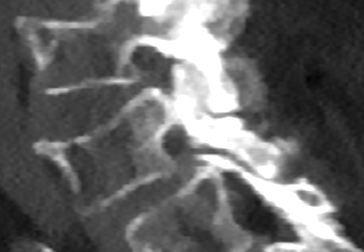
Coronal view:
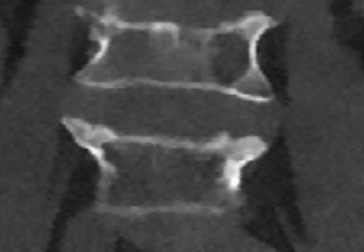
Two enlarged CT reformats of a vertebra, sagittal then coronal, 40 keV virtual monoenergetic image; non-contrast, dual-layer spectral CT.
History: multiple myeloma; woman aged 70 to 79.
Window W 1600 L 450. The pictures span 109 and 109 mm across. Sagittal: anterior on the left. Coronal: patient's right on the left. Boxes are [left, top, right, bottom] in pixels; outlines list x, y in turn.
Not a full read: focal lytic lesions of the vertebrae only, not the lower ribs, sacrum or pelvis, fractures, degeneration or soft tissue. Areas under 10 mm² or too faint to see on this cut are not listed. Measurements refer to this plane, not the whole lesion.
The pictures show the lumbar spine.
The pictures are centered on L4. Also in view: L2, L3 and L5.
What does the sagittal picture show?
- Focal lytic lesion, 14 x 7 mm, outline [72, 145, 85, 150, 92, 157, 91, 161, 96, 168, 87, 175, 92, 183, 86, 189, 81, 188, 78, 173, 68, 160].
- Focal lytic lesion, 8 x 5 mm, at [104, 127, 131, 145].
- Focal lytic lesion, partly visible, outline [184, 225, 208, 231, 215, 241, 221, 243, 222, 251, 203, 251, 192, 236, 183, 233, 181, 228].
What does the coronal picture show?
- Focal lytic lesion, 16 x 12 mm, at [211, 33, 249, 83].